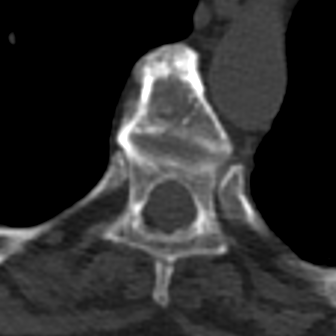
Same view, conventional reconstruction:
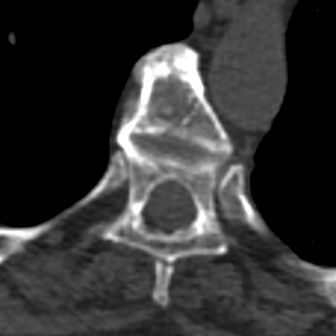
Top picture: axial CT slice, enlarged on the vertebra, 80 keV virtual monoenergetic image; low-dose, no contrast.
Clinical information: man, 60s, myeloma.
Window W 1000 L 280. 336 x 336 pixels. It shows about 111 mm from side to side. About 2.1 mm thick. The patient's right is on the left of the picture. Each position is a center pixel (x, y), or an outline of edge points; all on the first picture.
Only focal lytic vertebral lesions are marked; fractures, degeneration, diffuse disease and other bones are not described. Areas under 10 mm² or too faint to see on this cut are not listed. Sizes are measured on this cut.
Thoracic spine.
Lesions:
No lytic lesion is recorded on this cut.